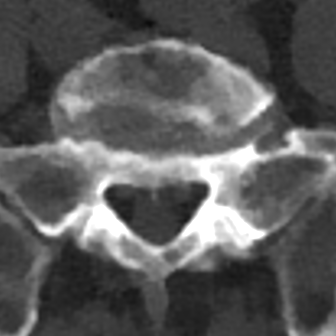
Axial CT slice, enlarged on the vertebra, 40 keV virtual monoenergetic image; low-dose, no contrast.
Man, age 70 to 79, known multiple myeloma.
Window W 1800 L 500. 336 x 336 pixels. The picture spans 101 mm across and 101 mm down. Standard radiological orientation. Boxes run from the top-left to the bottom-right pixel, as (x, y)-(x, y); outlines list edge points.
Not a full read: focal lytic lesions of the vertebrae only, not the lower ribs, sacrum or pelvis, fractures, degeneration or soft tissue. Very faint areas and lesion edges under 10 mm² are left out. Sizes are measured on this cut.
Lumbar spine.
The vertebra's cross-section is at (58, 37)-(271, 254).
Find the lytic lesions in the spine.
- Lytic lesion, 5 x 4 mm, at (142, 54)-(154, 69).